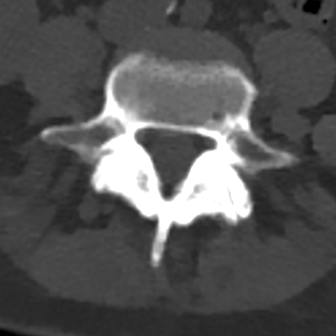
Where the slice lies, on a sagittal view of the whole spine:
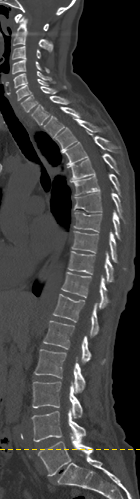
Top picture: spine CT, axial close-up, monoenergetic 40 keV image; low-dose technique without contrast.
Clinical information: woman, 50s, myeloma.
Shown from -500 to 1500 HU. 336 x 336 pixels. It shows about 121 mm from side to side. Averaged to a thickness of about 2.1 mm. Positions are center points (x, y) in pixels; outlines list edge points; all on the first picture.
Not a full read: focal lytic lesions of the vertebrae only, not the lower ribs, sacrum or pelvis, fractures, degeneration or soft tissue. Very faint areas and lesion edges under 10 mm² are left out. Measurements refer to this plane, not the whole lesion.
This is L5.
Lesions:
No lytic lesion is recorded on this cut.